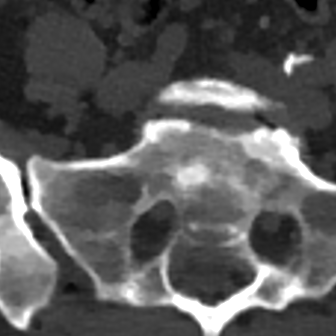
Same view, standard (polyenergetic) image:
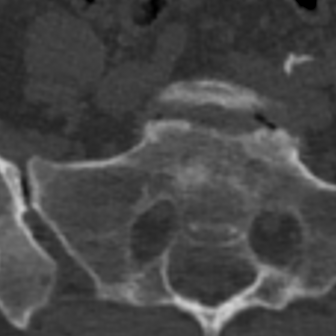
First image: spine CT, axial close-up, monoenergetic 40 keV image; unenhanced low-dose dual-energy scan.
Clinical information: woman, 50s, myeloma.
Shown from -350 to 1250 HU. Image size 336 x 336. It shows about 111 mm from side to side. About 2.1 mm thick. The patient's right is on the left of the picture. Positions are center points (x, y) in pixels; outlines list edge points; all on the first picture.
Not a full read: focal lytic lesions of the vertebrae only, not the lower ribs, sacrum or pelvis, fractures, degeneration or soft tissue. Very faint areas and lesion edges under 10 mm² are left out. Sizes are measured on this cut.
The slice lies in the lumbar spine.
The slice passes through L5.
Recorded lesions:
No lytic lesion is recorded on this cut.